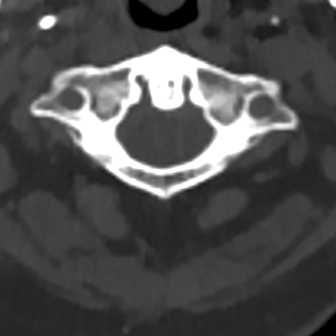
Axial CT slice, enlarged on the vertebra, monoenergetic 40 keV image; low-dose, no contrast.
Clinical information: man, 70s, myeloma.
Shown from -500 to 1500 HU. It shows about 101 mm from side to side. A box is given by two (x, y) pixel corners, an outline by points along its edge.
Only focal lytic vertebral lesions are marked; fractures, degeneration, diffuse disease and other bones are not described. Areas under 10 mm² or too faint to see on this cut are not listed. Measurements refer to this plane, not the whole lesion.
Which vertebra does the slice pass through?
The slice cuts parts of C1 and C2.
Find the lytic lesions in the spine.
No focal lytic lesion is marked on this image.